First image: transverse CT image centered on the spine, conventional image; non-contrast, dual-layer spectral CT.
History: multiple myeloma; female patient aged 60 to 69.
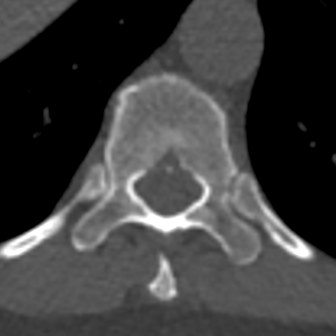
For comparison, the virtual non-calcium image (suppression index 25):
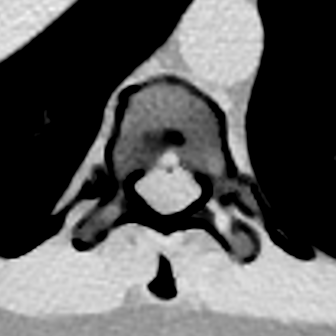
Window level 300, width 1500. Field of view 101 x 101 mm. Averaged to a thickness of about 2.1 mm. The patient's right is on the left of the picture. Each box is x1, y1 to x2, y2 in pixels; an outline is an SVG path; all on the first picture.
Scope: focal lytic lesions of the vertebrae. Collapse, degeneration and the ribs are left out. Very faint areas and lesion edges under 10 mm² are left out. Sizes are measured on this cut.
Thoracic spine.
Lesions:
Osteolytic lesion, 11 by 5 mm, at x1=215 y1=206 x2=230 y2=243.
Total: one osteolytic lesion.